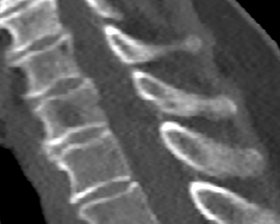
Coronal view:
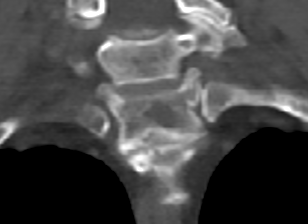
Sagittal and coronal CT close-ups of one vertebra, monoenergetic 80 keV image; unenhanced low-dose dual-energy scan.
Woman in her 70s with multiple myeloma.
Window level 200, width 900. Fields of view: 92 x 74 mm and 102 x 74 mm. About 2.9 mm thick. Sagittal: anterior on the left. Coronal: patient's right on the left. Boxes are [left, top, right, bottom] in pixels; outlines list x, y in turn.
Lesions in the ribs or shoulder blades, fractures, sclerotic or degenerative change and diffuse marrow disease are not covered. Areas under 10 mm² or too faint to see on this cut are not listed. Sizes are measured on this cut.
Cervical and thoracic spine.
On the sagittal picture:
8 by 6 mm osteolytic lesion, outline [68, 104, 79, 116, 78, 122, 72, 126, 67, 125, 59, 114, 62, 106].
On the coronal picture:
Osteolytic lesion, 10 by 6 mm, outline [156, 102, 176, 113, 173, 126, 163, 126, 146, 115, 146, 112].
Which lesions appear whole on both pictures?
Sagittal [59, 104, 79, 126] matches coronal [146, 102, 176, 127]; AP 7 mm, transverse 10 mm, craniocaudal 8 mm.